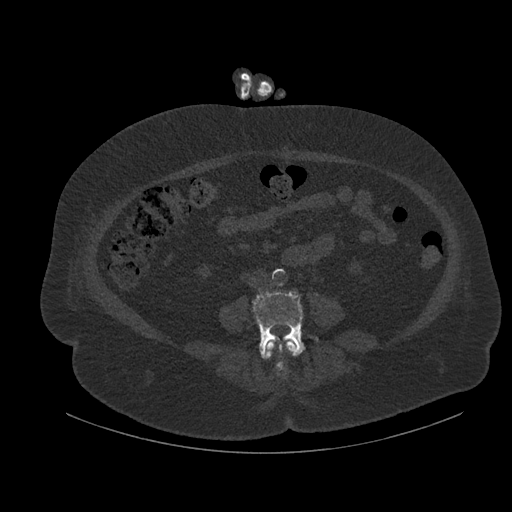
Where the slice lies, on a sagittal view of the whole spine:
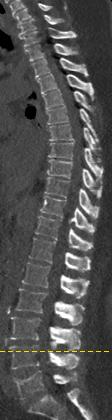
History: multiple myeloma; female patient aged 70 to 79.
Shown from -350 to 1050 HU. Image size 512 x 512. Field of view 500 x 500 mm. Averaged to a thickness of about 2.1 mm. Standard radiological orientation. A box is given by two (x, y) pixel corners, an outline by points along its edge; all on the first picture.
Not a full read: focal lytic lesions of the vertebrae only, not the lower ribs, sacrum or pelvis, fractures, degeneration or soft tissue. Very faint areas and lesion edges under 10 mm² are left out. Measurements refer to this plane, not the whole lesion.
Top picture: CT, axial slice, full field of view, standard (polyenergetic) image; non-contrast, dual-layer spectral CT.
The slice cuts parts of L3 and L4.
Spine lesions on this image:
No lytic lesion is recorded on this cut.